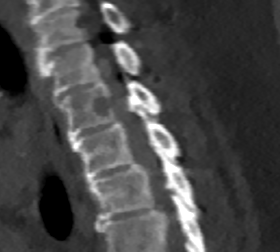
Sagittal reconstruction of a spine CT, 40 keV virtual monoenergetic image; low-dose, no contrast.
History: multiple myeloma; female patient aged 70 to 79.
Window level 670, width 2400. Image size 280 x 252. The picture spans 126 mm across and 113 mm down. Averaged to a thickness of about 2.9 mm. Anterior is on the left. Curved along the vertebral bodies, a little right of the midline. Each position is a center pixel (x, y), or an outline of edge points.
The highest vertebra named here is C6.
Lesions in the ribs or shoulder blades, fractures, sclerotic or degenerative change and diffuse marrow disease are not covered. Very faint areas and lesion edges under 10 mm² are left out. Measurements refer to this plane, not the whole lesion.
The image shows C6 to T5.
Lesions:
| Label | Size on this cut | Position |
|---|---|---|
| focal osteolytic lesion | 1.0 x 0.7 cm | center (101, 106) |
| focal osteolytic lesion | 0.4 x 0.3 cm | center (132, 190) |